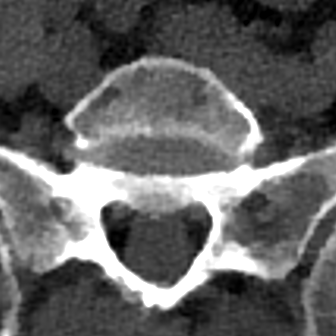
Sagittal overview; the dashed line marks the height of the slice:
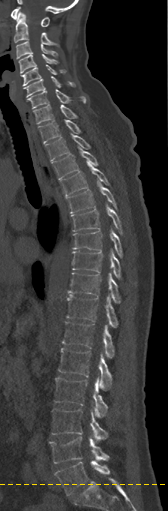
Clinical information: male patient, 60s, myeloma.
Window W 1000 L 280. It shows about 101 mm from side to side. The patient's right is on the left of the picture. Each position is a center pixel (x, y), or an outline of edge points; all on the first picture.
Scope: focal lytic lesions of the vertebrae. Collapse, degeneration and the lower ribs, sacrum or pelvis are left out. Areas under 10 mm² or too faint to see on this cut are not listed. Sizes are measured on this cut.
First image: axial CT of the spine, zoomed in, virtual monoenergetic reconstruction at 40 keV; unenhanced low-dose dual-energy scan.
Level: L5.
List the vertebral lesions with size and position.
Focal lytic lesion, 0.9 x 0.4 cm, at center (107, 97).